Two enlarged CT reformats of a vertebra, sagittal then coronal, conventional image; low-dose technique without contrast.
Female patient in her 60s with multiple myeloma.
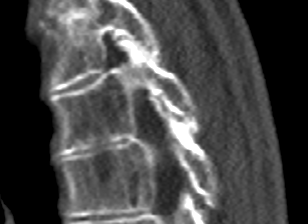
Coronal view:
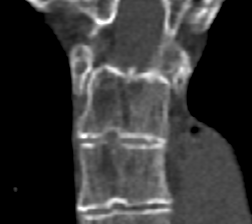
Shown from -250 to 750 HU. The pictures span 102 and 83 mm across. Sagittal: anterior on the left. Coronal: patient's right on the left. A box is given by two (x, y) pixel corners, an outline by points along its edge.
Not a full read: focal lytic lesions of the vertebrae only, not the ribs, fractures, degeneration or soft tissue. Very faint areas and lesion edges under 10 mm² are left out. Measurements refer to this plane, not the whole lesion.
Thoracic spine.
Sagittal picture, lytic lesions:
Focal osteolytic lesion, 15 x 9 mm, outline (110, 77) (115, 80) (118, 87) (109, 92) (111, 101) (117, 104) (121, 96) (126, 102) (116, 112) (116, 120) (113, 123) (108, 122) (107, 118) (101, 114) (97, 99) (97, 94) (104, 90) (107, 79).
Focal osteolytic lesion, 10 x 6 mm, at (94, 152)-(111, 181).
Focal osteolytic lesion, 11 x 3 mm, at (129, 172)-(138, 205).
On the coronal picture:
- Focal osteolytic lesion, 18 x 14 mm, outline (103, 73) (106, 73) (108, 77) (120, 79) (126, 85) (142, 85) (141, 90) (127, 100) (129, 122) (123, 120) (123, 103) (120, 99) (115, 101) (104, 115) (98, 115) (95, 111) (95, 99) (102, 88).
- Focal osteolytic lesion, 10 x 6 mm, at (98, 148)-(115, 178).
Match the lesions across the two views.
Sagittal (97, 77)-(126, 123) matches coronal (95, 73)-(142, 122); AP 10 mm, transverse 16 mm, craniocaudal 16 mm.
Sagittal (94, 152)-(111, 181) matches coronal (98, 148)-(115, 178); AP 6 mm, transverse 6 mm, craniocaudal 10 mm.